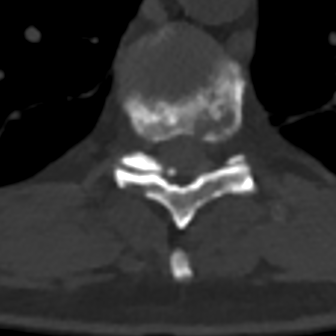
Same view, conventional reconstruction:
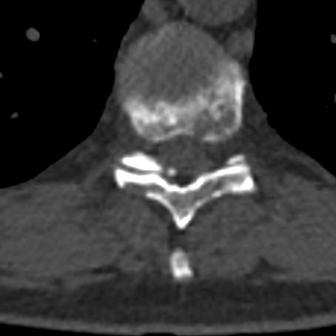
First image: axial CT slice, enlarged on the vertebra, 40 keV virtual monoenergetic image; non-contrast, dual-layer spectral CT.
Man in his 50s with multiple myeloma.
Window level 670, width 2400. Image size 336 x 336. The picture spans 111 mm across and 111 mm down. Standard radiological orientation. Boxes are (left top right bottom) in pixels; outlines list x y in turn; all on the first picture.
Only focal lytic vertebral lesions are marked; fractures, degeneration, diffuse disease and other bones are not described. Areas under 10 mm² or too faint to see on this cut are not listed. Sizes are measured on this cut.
Thoracic spine.
Vertebra: (114 73 252 227).
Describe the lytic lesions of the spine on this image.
| Label | Size on this cut | Position |
|---|---|---|
| focal lytic lesion | 14 mm | outline (228 111 233 113 234 118 231 124 222 128 219 133 207 131 199 135 194 132 195 123 209 118 217 120 225 116) |